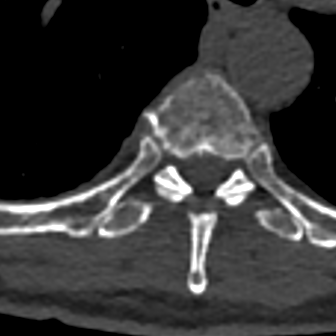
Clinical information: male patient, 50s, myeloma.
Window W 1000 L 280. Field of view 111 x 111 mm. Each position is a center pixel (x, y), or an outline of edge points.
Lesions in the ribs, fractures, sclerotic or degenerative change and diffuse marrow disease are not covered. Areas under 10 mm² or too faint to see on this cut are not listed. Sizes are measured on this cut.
Transverse CT image centered on the spine, conventional image; non-contrast, dual-layer spectral CT.
The slice lies in the thoracic spine.
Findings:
Focal lytic lesion, 6 x 4 mm, at center (212, 119). 12 x 5 mm focal lytic lesion, outline (224, 93) (227, 93) (237, 103) (237, 108) (243, 112) (243, 119) (239, 124) (229, 117) (229, 109) (221, 97).
Total: two focal lytic lesions. The largest measures 12 x 5 mm.